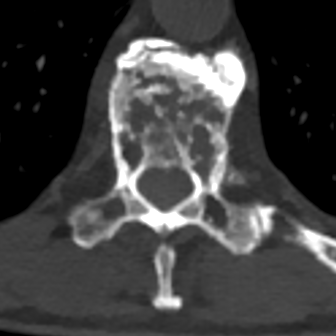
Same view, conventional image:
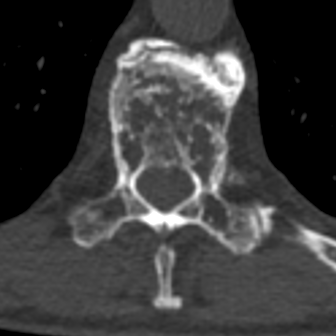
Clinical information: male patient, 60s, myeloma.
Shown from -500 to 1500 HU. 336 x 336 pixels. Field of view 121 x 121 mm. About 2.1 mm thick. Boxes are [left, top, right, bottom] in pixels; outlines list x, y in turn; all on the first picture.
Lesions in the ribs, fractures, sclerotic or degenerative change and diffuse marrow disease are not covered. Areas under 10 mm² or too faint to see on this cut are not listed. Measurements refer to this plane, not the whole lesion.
Top picture: transverse CT image centered on the spine, monoenergetic 40 keV image; unenhanced low-dose dual-energy scan.
The slice lies in the thoracic spine.
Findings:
8 x 6 mm focal osteolytic lesion, at [103, 200, 124, 217]. 36 x 22 mm focal osteolytic lesion, in 4 parts (size of the first), outline [139, 71, 145, 78, 162, 75, 173, 79, 181, 90, 177, 100, 180, 105, 189, 105, 194, 100, 212, 97, 212, 104, 224, 114, 224, 120, 209, 121, 200, 113, 188, 119, 183, 110, 178, 110, 175, 120, 171, 121, 167, 115, 168, 109, 157, 104, 154, 114, 162, 120, 162, 125, 150, 121, 143, 126, 142, 131, 134, 131, 128, 120, 131, 103, 137, 98, 145, 105, 150, 105, 155, 95, 170, 94, 174, 89, 171, 85, 157, 81, 140, 85, 141, 79, 136, 76], [190, 124, 214, 177], [120, 133, 143, 168] and [150, 133, 162, 142]. Focal osteolytic lesion, 12 x 6 mm, at [207, 195, 224, 226].
Summary: three focal osteolytic lesions. Largest: 36 x 22 mm.